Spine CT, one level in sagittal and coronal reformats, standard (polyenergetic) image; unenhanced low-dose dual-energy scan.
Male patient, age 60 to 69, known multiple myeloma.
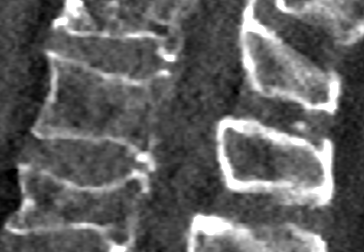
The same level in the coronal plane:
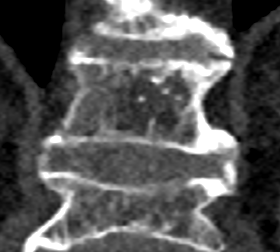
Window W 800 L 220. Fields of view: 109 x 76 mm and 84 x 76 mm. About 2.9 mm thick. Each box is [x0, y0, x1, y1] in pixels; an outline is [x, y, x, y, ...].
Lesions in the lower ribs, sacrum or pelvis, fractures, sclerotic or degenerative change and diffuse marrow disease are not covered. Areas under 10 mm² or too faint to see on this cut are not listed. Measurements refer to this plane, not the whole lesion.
The pictures show the thoracic and lumbar spine.
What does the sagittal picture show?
Osteolytic lesion, partly visible, seen as 2 separate areas, [83, 0, 107, 30] and [126, 0, 146, 18]; mean about 30 HU.
Osteolytic lesion, 15 by 10 mm, at [54, 79, 87, 127]; mean about 0 HU.
Osteolytic lesion, 10 by 7 mm, seen as 2 separate areas, of which the first was measured, [35, 183, 59, 212] and [61, 207, 79, 221]; mean about -10 HU.
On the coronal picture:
Osteolytic lesion, 21 by 18 mm, seen as 2 separate areas, of which the first was measured, [113, 70, 177, 135] and [164, 74, 187, 96]; mean about 0 HU.
Osteolytic lesion, 5 by 4 mm, at [68, 216, 80, 232].
Osteolytic lesion, 5 by 4 mm, at [120, 210, 135, 225].
Osteolytic lesion, 15 by 10 mm, outline [183, 188, 197, 192, 197, 203, 186, 214, 187, 233, 173, 235, 178, 213, 164, 212, 162, 204, 172, 202]; mean about 30 HU.